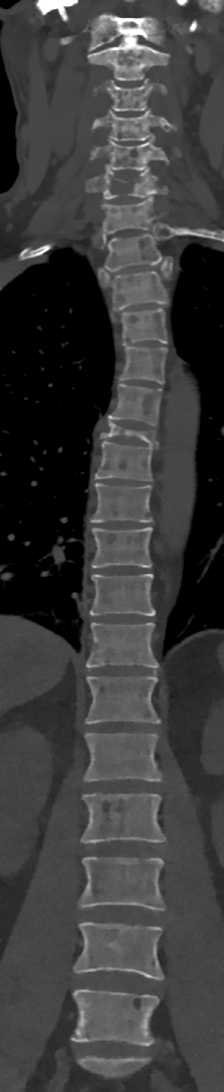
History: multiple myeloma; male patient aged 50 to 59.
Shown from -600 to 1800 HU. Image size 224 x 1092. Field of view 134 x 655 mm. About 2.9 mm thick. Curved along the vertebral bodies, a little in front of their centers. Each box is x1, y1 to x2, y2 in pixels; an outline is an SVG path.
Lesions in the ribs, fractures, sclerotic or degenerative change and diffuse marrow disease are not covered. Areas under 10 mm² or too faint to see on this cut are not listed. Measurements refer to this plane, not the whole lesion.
Coronal reconstruction of a spine CT, virtual monoenergetic reconstruction at 40 keV; non-contrast, dual-layer spectral CT.
Levels shown: C1 to L5.
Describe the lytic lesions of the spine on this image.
- 6 by 3 mm focal osteolytic lesion, at x1=117 y1=100 x2=123 y2=107.
- 6 by 5 mm focal osteolytic lesion, at x1=130 y1=149 x2=137 y2=157.
- 21 by 12 mm focal osteolytic lesion, outline M138 175L142 180L134 184L132 191L124 195L113 194L111 192V176H114L115 179H127L137 177Z.
- 6 by 5 mm focal osteolytic lesion, at x1=138 y1=239 x2=145 y2=249.
- 5 by 3 mm focal osteolytic lesion, at x1=117 y1=295 x2=124 y2=300.
- 4 by 3 mm focal osteolytic lesion, at x1=151 y1=276 x2=155 y2=282.
- 5 by 4 mm focal osteolytic lesion, at x1=129 y1=316 x2=137 y2=322.
- 15 by 5 mm focal osteolytic lesion, at x1=153 y1=313 x2=163 y2=336.
- 4 by 3 mm focal osteolytic lesion, at x1=154 y1=368 x2=160 y2=373.
- 13 by 7 mm focal osteolytic lesion, at x1=142 y1=394 x2=153 y2=414.
- 5 by 3 mm focal osteolytic lesion, at x1=103 y1=464 x2=108 y2=469.
- 11 by 6 mm focal osteolytic lesion, at x1=119 y1=453 x2=129 y2=469.
- 6 by 3 mm focal osteolytic lesion, at x1=143 y1=459 x2=147 y2=467.
- 7 by 6 mm focal osteolytic lesion, at x1=107 y1=533 x2=116 y2=543.
- 6 by 4 mm focal osteolytic lesion, at x1=91 y1=643 x2=98 y2=651.
- 5 by 3 mm focal osteolytic lesion, at x1=99 y1=687 x2=103 y2=693.
- 6 by 4 mm focal osteolytic lesion, at x1=144 y1=710 x2=150 y2=717.
- 12 by 6 mm focal osteolytic lesion, at x1=102 y1=801 x2=111 y2=820.
- 20 by 5 mm focal osteolytic lesion, at x1=93 y1=863 x2=101 y2=896.
- 7 by 5 mm focal osteolytic lesion, at x1=133 y1=998 x2=140 y2=1009.